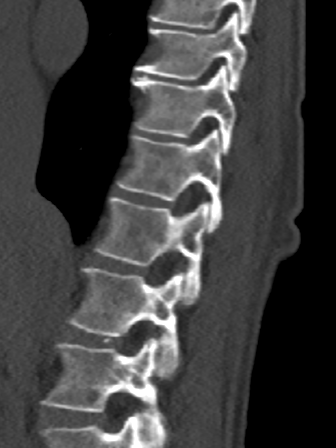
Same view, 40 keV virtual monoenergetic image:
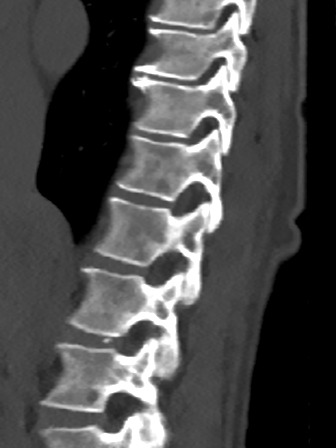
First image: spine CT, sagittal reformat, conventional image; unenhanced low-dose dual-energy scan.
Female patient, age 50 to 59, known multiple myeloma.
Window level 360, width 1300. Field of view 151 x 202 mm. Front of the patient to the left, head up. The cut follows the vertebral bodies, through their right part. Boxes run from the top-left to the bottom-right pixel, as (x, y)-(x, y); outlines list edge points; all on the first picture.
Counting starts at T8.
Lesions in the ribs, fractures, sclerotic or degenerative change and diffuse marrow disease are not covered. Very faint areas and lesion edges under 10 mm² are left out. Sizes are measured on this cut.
The image shows T8 to L3.
Lesions:
[{"label": "osteolytic lesion", "size": "6 x 5 mm", "location": "(156, 179)-(168, 191)"},
{"label": "osteolytic lesion", "size": "7 x 4 mm", "location": "(183, 234)-(192, 248)"},
{"label": "osteolytic lesion", "size": "6 x 5 mm", "location": "(87, 391)-(97, 402)"}]